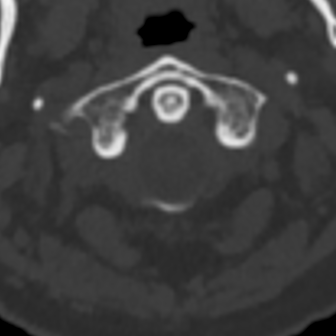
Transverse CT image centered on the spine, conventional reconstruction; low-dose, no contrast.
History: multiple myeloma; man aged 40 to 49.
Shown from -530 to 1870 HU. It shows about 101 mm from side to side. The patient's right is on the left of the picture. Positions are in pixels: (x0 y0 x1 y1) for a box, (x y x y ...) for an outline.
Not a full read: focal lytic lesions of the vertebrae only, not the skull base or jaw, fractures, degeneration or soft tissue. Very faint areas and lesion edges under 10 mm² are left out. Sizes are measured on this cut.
The slice cuts parts of C1 and C2.
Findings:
No focal lytic lesion is marked on this image.